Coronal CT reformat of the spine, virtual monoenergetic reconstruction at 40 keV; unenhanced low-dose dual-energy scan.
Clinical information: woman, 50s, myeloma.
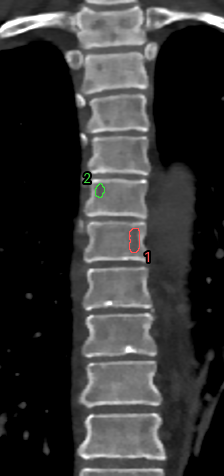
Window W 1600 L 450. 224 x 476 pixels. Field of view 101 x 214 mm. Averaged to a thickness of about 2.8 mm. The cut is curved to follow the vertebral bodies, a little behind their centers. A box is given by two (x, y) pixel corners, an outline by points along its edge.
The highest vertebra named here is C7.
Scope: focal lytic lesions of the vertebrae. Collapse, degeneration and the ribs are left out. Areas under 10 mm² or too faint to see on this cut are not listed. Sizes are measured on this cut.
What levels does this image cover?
Levels shown: C7 to T11.
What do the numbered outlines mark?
1. Lytic lesion, 1.0 x 0.4 cm, at (130, 229)-(138, 251).
2. Lytic lesion, 0.6 x 0.3 cm, at (96, 184)-(103, 196).